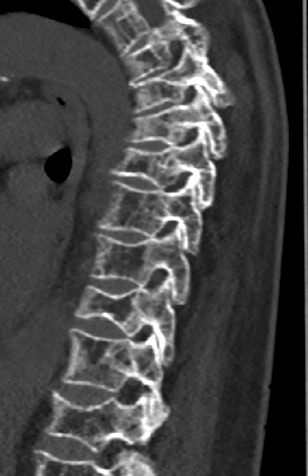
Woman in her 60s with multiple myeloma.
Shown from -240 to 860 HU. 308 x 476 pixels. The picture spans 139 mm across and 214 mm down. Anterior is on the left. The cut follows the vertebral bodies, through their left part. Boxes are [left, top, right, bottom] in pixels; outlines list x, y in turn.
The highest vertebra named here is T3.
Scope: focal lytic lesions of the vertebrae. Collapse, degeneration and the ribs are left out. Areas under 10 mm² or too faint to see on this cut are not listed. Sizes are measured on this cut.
Sagittal reconstruction of a spine CT, conventional reconstruction; low-dose, no contrast.
Levels shown: T3 to L2.
Recorded lesions:
[{"label": "lytic lesion", "size": "partly visible", "location": "[85, 0, 97, 9]"},
{"label": "lytic lesion", "size": "15 by 5 mm", "location": "seen as 2 separate areas, of which the first was measured, [105, 15, 127, 42] and [122, 20, 134, 36]"},
{"label": "lytic lesion", "size": "10 by 6 mm", "location": "[137, 51, 158, 66]"},
{"label": "lytic lesion", "size": "6 by 4 mm", "location": "[161, 86, 171, 96]"},
{"label": "lytic lesion", "size": "5 by 4 mm", "location": "[157, 126, 167, 135]"},
{"label": "lytic lesion", "size": "10 by 7 mm", "location": "[127, 156, 147, 172]"},
{"label": "lytic lesion", "size": "16 by 8 mm", "location": "seen as 2 separate areas, of which the first was measured, outline [127, 191, 136, 193, 140, 197, 139, 203, 136, 209, 130, 211, 130, 215, 126, 222, 120, 224, 118, 223, 118, 211] and [131, 214, 152, 226]"},
{"label": "lytic lesion", "size": "21 by 14 mm", "location": "outline [114, 245, 123, 246, 127, 251, 130, 248, 138, 246, 145, 247, 141, 254, 143, 263, 134, 274, 123, 275, 112, 269, 105, 271, 103, 267, 105, 257, 111, 253, 111, 249]"},
{"label": "lytic lesion", "size": "20 by 12 mm", "location": "outline [96, 295, 101, 295, 112, 301, 119, 301, 125, 297, 131, 296, 130, 312, 123, 320, 118, 320, 112, 313, 103, 309, 99, 300, 95, 302, 97, 308, 92, 309, 90, 308, 90, 304, 93, 302, 92, 299]"},
{"label": "lytic lesion", "size": "14 by 10 mm", "location": "seen as 2 separate areas, of which the first was measured, outline [86, 337, 94, 341, 106, 342, 106, 346, 103, 348, 101, 355, 97, 358, 95, 365, 88, 360, 87, 348, 83, 345] and [96, 364, 108, 378]"},
{"label": "lytic lesion", "size": "13 by 9 mm", "location": "outline [71, 409, 80, 413, 84, 422, 79, 431, 71, 429, 68, 432, 60, 432, 59, 430, 65, 420, 64, 417]"},
{"label": "lytic lesion", "size": "10 by 6 mm", "location": "[95, 414, 113, 432]"},
{"label": "lytic lesion", "size": "partly visible", "location": "seen as 2 separate areas, [64, 465, 93, 475] and [43, 459, 62, 475]"}]